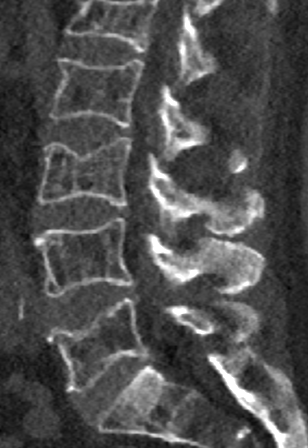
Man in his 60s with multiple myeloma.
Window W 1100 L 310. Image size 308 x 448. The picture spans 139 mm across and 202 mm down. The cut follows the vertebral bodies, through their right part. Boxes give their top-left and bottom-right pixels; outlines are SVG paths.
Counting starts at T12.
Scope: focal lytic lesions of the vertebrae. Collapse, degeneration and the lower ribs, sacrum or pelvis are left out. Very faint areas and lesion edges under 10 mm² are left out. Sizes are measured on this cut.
Sagittal reconstruction of a spine CT, conventional image; low-dose technique without contrast.
Levels shown: T12 to L5.
Levels:
T12: x1=195 y1=0 x2=223 y2=14
L1: x1=66 y1=0 x2=215 y2=83
L2: x1=49 y1=58 x2=245 y2=172
L3: x1=37 y1=138 x2=263 y2=235
L4: x1=34 y1=218 x2=265 y2=296
L5: x1=47 y1=298 x2=259 y2=391
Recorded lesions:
Focal osteolytic lesion, 18 x 8 mm, outline M95 1L102 3V16L84 29L74 30V23L82 20L86 16L92 3Z. 12 x 5 mm focal osteolytic lesion, at x1=131 y1=6 x2=148 y2=28. Focal osteolytic lesion, 12 x 6 mm, at x1=71 y1=82 x2=83 y2=107. 14 x 10 mm focal osteolytic lesion, outline M114 71H117L120 74L121 82L126 80L122 86L126 91V94L118 97L116 102H112L105 95V87L108 83V78Z. Focal osteolytic lesion, 10 x 6 mm, in 3 parts (size of the first), x1=77 y1=168 x2=91 y2=189, x1=53 y1=153 x2=70 y2=165 and x1=62 y1=176 x2=72 y2=190. Focal osteolytic lesion, 20 x 14 mm, in 3 parts (size of the first), outline M94 234L100 238V244L104 250L105 265L102 275L89 273L96 265L90 256L84 255L79 249L76 252H72L69 248L73 245L80 248L81 246L77 238L88 237Z, outline M52 246L57 250L61 268L65 274V282L63 284L58 283L56 273L51 263L55 258L49 253V249Z and x1=110 y1=230 x2=118 y2=244. Focal osteolytic lesion, 20 x 15 mm, in 2 parts (size of the first), outline M122 309L128 310V325L135 340V346L132 348H122L118 344H115L111 350L101 339V328L116 324L118 322V315Z and x1=71 y1=346 x2=89 y2=360.
Total: seven focal osteolytic lesions.